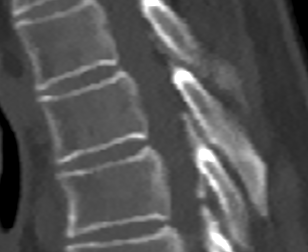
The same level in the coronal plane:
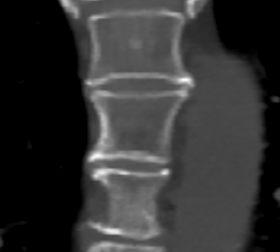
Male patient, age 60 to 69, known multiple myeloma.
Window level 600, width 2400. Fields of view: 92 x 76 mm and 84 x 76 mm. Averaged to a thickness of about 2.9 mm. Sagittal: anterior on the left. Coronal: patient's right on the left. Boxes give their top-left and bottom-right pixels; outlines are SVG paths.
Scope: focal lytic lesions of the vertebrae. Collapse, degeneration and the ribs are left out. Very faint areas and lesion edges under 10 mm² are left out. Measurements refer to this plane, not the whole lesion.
Spine CT, one level in sagittal and coronal reformats, 40 keV virtual monoenergetic image; low-dose, no contrast.
The pictures show the thoracic spine.
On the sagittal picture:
Osteolytic lesion, 8 x 4 mm, at x1=39 y1=54 x2=54 y2=78.
Osteolytic lesion, 6 x 4 mm, at x1=63 y1=130 x2=79 y2=151.
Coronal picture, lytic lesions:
Osteolytic lesion, 14 x 7 mm, at x1=117 y1=129 x2=161 y2=151.
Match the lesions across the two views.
Sagittal x1=63 y1=130 x2=79 y2=151 matches coronal x1=117 y1=129 x2=161 y2=151; AP 5 mm, transverse 13 mm, craniocaudal 7 mm.